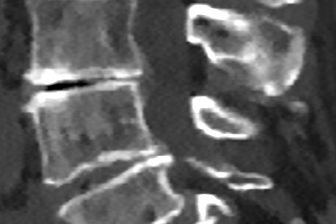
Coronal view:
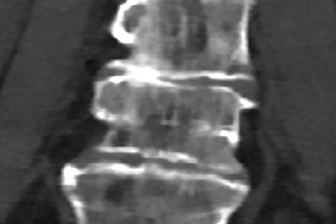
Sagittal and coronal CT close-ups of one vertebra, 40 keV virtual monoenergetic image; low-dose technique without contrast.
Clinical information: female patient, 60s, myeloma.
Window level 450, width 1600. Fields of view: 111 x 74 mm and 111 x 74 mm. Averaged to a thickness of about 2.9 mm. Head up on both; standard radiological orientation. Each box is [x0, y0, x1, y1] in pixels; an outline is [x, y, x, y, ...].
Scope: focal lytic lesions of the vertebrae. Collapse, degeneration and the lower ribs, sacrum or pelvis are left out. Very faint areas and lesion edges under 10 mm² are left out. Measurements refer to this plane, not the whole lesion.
The pictures show the lumbar spine.
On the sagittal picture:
Lytic lesion, partly visible, at [104, 0, 132, 62].
Lytic lesion, 18 by 11 mm, outline [103, 96, 110, 97, 111, 104, 120, 107, 130, 102, 134, 108, 134, 116, 130, 116, 121, 107, 117, 109, 120, 114, 118, 121, 124, 128, 125, 137, 119, 138, 117, 144, 109, 144, 106, 149, 102, 149, 101, 145, 114, 139, 111, 137, 113, 128, 104, 121, 104, 113, 101, 110].
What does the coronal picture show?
- Lytic lesion, partly visible, seen as 2 separate areas, [183, 0, 208, 53] and [163, 42, 183, 64].
- Lytic lesion, 16 by 10 mm, seen as 3 separate areas, of which the first was measured, outline [153, 103, 192, 105, 199, 113, 188, 120, 190, 127, 187, 133, 181, 133, 177, 119, 178, 110, 175, 108, 172, 117, 166, 118, 162, 108, 157, 104, 152, 106], outline [153, 113, 160, 113, 160, 123, 170, 127, 164, 136, 166, 143, 164, 147, 160, 140, 151, 138, 150, 133, 140, 127] and [112, 131, 129, 146].
- Lytic lesion, 10 by 7 mm, at [105, 178, 133, 202].
- Lytic lesion, 13 by 9 mm, at [178, 180, 212, 207].